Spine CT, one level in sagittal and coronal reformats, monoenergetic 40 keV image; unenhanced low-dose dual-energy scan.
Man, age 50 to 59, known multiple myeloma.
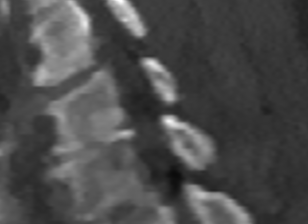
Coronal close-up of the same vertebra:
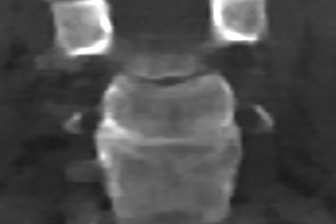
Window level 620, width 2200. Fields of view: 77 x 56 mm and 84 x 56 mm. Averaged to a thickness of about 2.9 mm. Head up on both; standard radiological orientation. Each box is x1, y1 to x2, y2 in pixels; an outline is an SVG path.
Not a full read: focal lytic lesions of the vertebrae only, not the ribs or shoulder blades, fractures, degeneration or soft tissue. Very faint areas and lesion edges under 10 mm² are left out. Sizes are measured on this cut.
The pictures show the cervical and thoracic spine.
The pictures are centered on C6. Also in view: C5, C7 and T1.
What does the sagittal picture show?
No focal lytic lesion is marked on this image.
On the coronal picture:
No lytic lesion is recorded on this cut.